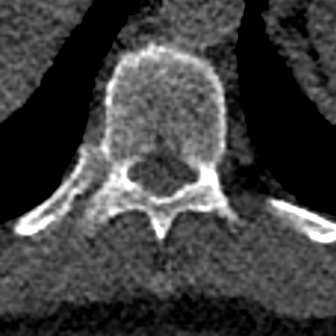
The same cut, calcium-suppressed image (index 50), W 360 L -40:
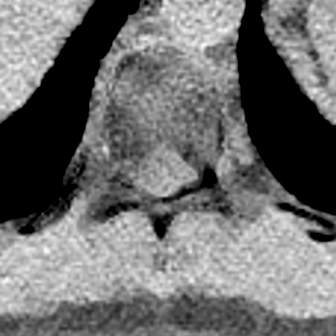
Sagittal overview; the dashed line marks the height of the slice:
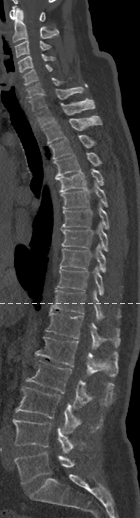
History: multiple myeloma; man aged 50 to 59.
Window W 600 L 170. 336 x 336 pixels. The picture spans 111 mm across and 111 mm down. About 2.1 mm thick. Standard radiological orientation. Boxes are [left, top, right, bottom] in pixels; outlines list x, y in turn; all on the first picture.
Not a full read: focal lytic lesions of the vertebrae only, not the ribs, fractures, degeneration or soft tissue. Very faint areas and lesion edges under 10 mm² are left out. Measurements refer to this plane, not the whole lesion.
Top picture: spine CT, axial close-up, conventional image; non-contrast, dual-layer spectral CT.
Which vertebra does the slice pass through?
Level: T11.
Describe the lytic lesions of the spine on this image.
No focal lytic lesion is marked on this image.